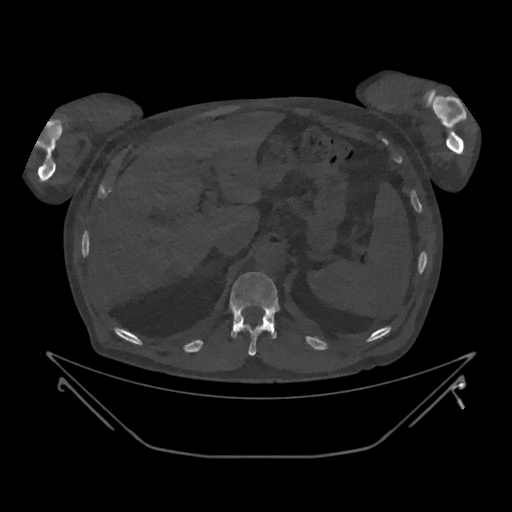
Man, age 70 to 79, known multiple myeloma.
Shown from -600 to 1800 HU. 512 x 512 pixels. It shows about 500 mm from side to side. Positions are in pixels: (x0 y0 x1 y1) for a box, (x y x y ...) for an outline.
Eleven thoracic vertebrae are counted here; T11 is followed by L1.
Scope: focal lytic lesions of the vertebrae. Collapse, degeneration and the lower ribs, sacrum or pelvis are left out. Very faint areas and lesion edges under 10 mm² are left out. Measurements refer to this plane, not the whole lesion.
CT, axial slice, full field of view, 40 keV virtual monoenergetic image; low-dose, no contrast.
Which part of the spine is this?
Thoracic and lumbar spine.
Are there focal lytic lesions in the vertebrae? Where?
No lytic lesion is recorded on this cut.